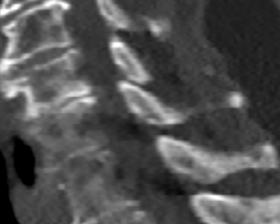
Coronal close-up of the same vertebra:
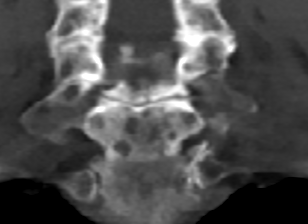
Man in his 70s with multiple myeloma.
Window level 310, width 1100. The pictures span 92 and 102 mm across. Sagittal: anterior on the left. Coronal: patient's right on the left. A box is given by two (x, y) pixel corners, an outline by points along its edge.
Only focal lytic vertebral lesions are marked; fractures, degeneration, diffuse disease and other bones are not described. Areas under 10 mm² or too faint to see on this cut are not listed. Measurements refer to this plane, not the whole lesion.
Spine CT, one level in sagittal and coronal reformats, 80 keV virtual monoenergetic image; low-dose technique without contrast.
Cervical and thoracic spine.
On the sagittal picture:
16 by 7 mm focal lytic lesion, outline (41, 10) (49, 11) (48, 16) (37, 17) (43, 36) (36, 45) (22, 51) (17, 44) (20, 40) (20, 33) (26, 26) (26, 20) (30, 15) (37, 16).
5 by 4 mm focal lytic lesion, at (47, 125)-(61, 137).
6 by 4 mm focal lytic lesion, at (74, 120)-(90, 137).
4 by 3 mm focal lytic lesion, in 2 parts (size of the first), (91, 161)-(102, 171) and (77, 174)-(90, 184).
5 by 4 mm focal lytic lesion, at (86, 201)-(99, 215).
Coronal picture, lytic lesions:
- 5 by 4 mm focal lytic lesion, at (117, 142)-(130, 155).
- 5 by 3 mm focal lytic lesion, at (126, 118)-(135, 133).
- 5 by 3 mm focal lytic lesion, at (146, 128)-(158, 142).
- 17 by 8 mm focal lytic lesion, at (134, 174)-(184, 198).
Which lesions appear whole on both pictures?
Sagittal (47, 125)-(61, 137) matches coronal (117, 142)-(130, 155); AP 5 mm, transverse 4 mm, craniocaudal 4 mm.
Sagittal (74, 120)-(90, 137) matches coronal (146, 128)-(158, 142); AP 5 mm, transverse 4 mm, craniocaudal 6 mm.